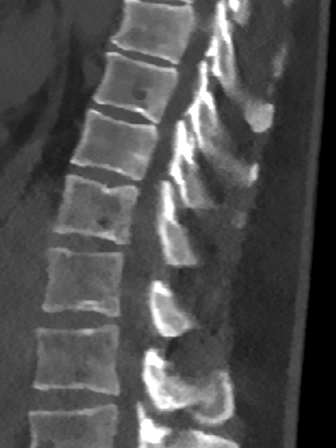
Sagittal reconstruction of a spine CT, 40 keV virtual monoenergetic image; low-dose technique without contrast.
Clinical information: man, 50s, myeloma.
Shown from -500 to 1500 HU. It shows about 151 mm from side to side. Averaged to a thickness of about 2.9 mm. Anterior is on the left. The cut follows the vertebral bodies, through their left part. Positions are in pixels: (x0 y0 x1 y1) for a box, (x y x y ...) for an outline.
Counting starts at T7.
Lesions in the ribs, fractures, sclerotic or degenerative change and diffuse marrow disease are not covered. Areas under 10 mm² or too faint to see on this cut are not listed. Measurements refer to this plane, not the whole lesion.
Vertebrae in view: T7 to L2.
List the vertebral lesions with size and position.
[{"label": "focal osteolytic lesion", "size": "12 x 6 mm", "location": "(133 82 145 107)"},
{"label": "focal osteolytic lesion", "size": "5 x 4 mm", "location": "(98 217 108 227)"},
{"label": "focal osteolytic lesion", "size": "partly visible", "location": "(38 441 54 447)"}]